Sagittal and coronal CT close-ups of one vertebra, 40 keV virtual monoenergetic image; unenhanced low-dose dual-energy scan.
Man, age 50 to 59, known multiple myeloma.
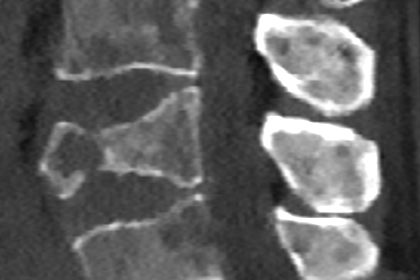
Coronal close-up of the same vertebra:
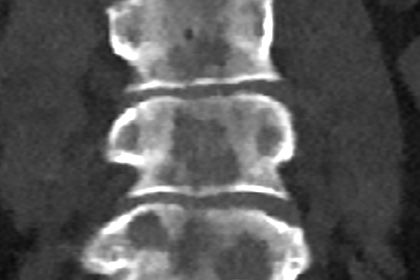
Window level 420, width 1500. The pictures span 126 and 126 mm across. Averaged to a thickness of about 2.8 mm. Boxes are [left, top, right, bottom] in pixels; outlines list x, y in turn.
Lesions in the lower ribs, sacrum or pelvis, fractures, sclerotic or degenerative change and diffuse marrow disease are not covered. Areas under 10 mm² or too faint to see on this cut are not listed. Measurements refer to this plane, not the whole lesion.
The pictures show the lumbar spine.
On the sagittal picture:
- Osteolytic lesion, 17 x 11 mm, at [70, 32, 121, 73].
- Osteolytic lesion, partly visible, at [143, 0, 185, 48].
- Osteolytic lesion, 14 x 13 mm, at [57, 132, 102, 177].
- Osteolytic lesion, 21 x 13 mm, at [149, 110, 191, 179].
- Osteolytic lesion, 16 x 13 mm, outline [192, 206, 204, 218, 201, 228, 210, 230, 210, 246, 205, 247, 194, 238, 184, 236, 178, 247, 169, 249, 162, 243, 159, 230, 166, 230, 169, 224, 187, 224, 189, 220, 182, 218, 180, 214].
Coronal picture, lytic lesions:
Osteolytic lesion, 15 x 10 mm, outline [218, 25, 219, 37, 231, 43, 231, 58, 228, 64, 222, 67, 222, 75, 218, 65, 207, 66, 206, 54, 202, 52, 199, 57, 195, 49, 195, 39, 199, 38, 205, 42, 209, 37, 212, 40, 217, 34].
Osteolytic lesion, 28 x 19 mm, seen as 2 separate areas, of which the first was measured, outline [179, 105, 197, 120, 212, 120, 225, 127, 222, 135, 216, 138, 216, 145, 214, 128, 207, 129, 205, 152, 209, 156, 220, 156, 230, 144, 238, 165, 236, 179, 196, 187, 186, 183, 189, 178, 186, 163, 174, 160, 174, 156, 168, 153, 173, 145, 174, 109] and [159, 163, 176, 185].
Osteolytic lesion, 17 x 10 mm, seen as 2 separate areas, of which the first was measured, outline [191, 218, 204, 224, 197, 227, 195, 232, 208, 234, 209, 237, 204, 239, 204, 249, 194, 257, 195, 269, 185, 273, 171, 258, 171, 241, 186, 238, 184, 224] and [128, 212, 167, 249].
Osteolytic lesion, partly visible, at [214, 233, 271, 279].